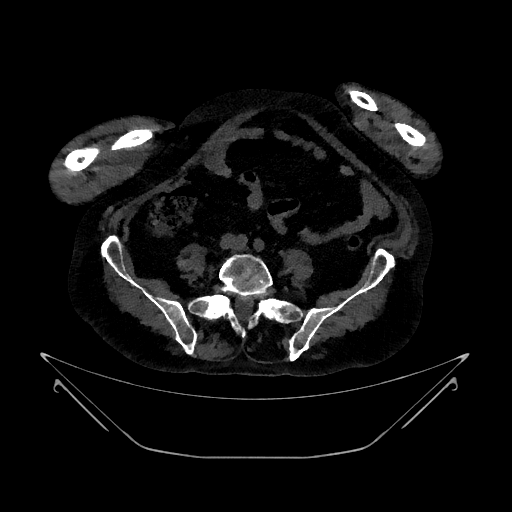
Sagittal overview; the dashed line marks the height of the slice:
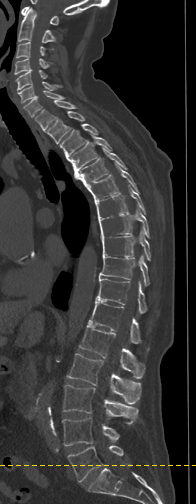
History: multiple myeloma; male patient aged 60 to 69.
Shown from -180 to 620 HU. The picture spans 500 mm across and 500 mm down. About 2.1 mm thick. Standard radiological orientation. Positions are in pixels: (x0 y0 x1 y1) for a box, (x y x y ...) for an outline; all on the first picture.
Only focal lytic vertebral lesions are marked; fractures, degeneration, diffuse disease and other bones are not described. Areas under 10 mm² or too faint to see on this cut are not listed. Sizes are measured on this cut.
First image: transverse CT image of the body, monoenergetic 40 keV image; low-dose technique without contrast.
The slice passes through L5.
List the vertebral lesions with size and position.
No focal lytic lesion is marked on this image.